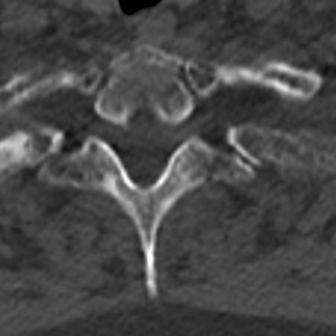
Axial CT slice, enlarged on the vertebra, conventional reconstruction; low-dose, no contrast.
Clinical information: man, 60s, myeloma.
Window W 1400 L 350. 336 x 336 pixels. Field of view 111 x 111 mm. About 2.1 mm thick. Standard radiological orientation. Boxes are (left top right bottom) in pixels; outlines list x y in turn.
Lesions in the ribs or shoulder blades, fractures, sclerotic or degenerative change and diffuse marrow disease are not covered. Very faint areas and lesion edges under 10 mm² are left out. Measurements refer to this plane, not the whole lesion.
Region: cervical and thoracic spine.
Levels in the slice: C7, T1 and T2.
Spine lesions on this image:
[{"label": "focal lytic lesion", "size": "0.7 x 0.4 cm", "location": "(160 83 176 96)"}]